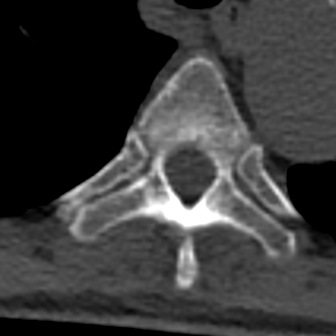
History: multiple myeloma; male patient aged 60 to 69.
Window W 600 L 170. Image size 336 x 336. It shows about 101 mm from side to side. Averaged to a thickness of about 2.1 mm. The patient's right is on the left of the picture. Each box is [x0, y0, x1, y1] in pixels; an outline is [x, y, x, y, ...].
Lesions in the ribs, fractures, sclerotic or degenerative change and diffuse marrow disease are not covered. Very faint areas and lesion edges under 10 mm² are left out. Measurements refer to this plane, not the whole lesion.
Axial CT of the spine, zoomed in, monoenergetic 120 keV image; non-contrast, dual-layer spectral CT.
Region: thoracic spine.
Recorded lesions:
No lytic lesion is recorded on this cut.